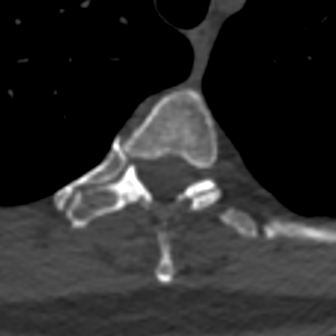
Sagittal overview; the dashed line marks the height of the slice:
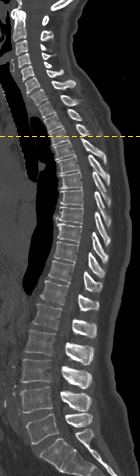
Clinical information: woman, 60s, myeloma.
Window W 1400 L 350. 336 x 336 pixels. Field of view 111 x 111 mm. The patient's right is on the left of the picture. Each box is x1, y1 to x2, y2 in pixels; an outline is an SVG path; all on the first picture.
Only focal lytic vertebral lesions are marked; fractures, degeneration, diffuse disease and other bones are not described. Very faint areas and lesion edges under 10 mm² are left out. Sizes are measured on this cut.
Top picture: spine CT, axial close-up, conventional reconstruction; unenhanced low-dose dual-energy scan.
The slice cuts parts of T3 and T4.
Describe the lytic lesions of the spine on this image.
No lytic lesion was outlined on this cut.